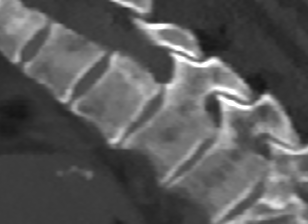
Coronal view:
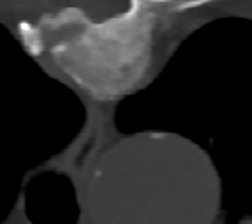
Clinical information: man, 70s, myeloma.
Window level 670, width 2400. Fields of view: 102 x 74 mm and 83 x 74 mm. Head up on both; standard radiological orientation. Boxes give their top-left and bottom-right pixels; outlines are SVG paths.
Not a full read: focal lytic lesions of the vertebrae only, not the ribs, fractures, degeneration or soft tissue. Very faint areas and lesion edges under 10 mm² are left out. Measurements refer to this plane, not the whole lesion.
Sagittal and coronal CT close-ups of one vertebra, 40 keV virtual monoenergetic image; low-dose, no contrast.
Thoracic spine.
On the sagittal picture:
6 mm focal osteolytic lesion, at x1=161 y1=126 x2=177 y2=141. 11 mm focal osteolytic lesion, outline M226 164L232 168L225 172L224 179L212 186H206L202 178Z.
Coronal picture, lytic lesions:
No lytic lesion was outlined on this cut.